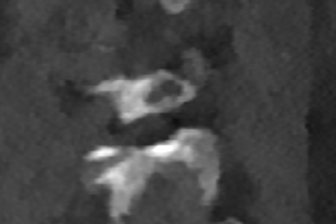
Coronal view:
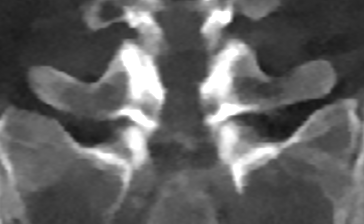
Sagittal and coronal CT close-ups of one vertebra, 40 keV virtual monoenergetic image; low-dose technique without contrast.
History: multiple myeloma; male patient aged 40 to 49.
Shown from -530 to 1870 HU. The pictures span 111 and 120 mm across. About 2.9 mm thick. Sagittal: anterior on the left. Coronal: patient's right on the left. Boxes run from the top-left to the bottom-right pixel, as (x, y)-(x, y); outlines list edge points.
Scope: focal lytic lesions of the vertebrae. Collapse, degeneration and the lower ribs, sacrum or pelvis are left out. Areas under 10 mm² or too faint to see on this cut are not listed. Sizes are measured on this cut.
Lumbar spine.
Centered on L5. Also in view: L4.
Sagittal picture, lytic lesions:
- 12 mm osteolytic lesion, outline (167, 80) (174, 81) (180, 87) (180, 92) (149, 102) (148, 96) (151, 92) (159, 90) (160, 85).
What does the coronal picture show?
- 6 mm osteolytic lesion, at (103, 2)-(116, 19).
- 14 mm osteolytic lesion, at (241, 77)-(282, 98).
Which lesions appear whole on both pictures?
Sagittal (148, 80)-(180, 103) matches coronal (241, 77)-(282, 98); AP 11 mm, transverse 14 mm, craniocaudal 8 mm.